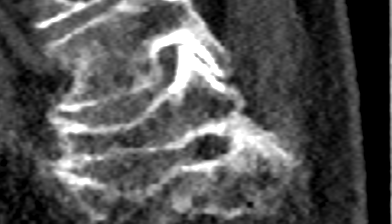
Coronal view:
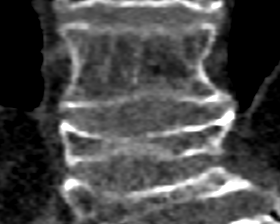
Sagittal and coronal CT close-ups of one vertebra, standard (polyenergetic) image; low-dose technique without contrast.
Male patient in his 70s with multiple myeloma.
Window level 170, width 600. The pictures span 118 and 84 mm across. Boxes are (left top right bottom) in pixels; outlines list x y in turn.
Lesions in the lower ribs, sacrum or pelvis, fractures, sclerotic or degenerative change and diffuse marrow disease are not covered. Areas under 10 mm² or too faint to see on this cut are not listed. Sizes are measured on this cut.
The pictures show the thoracic and lumbar spine.
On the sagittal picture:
1.3 x 0.7 cm focal osteolytic lesion, at (132 10 171 41). Focal osteolytic lesion, 1.9 x 0.6 cm, at (78 134 141 152). Focal osteolytic lesion, partly shown, outline (119 197 138 206 147 206 146 219 140 223 98 223 110 220 111 208).
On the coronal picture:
Focal osteolytic lesion, 1.7 x 0.9 cm, at (137 47 191 78). 0.8 x 0.6 cm focal osteolytic lesion, at (186 33 207 57). Focal osteolytic lesion, 0.9 x 0.5 cm, at (69 134 97 152).
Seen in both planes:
Sagittal (78 134 141 152) matches coronal (69 134 97 152); AP 19 mm, transverse 8 mm, craniocaudal 6 mm.